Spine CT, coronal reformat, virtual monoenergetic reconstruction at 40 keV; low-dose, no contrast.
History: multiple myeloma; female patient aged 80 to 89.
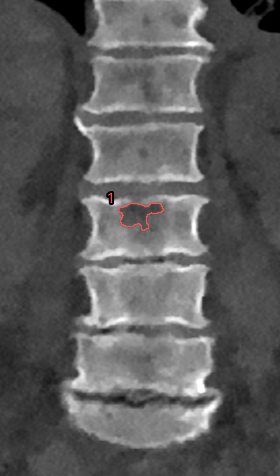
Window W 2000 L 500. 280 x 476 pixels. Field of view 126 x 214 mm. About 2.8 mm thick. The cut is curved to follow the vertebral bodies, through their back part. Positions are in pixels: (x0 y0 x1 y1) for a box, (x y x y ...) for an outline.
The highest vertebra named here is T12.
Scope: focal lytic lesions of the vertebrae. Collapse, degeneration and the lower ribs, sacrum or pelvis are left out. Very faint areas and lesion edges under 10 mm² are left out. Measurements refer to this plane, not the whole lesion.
Levels shown: T12 to L5.
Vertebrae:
T12: (89 0 211 48); L1: (81 54 207 113); L2: (76 121 202 182); L3: (80 195 207 258); L4: (80 263 209 326); L5: (69 334 211 395)
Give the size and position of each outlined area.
1. 2.0 x 1.2 cm lytic lesion, outline (130 204 137 204 144 207 148 207 151 204 159 204 162 209 156 212 151 211 146 214 145 223 147 227 143 229 139 222 132 225 122 223 121 220 124 215 119 210).